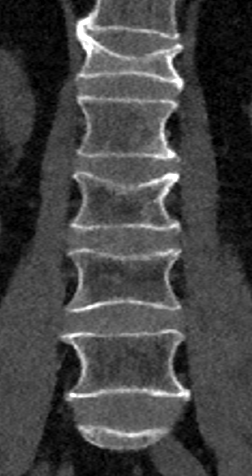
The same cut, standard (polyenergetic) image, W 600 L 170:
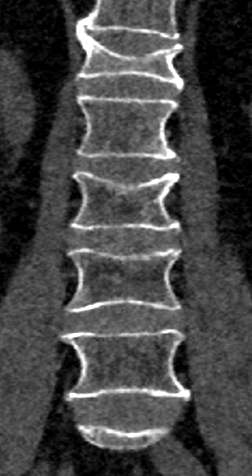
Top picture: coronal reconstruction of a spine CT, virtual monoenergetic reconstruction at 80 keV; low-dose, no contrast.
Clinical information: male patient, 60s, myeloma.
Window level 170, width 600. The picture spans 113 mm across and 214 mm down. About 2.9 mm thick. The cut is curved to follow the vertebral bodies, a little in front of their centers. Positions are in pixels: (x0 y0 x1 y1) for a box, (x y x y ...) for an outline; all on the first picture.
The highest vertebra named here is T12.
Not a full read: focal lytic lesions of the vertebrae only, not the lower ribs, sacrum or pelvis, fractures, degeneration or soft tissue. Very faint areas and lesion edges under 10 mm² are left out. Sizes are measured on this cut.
Levels shown: T12 to L5.
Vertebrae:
T12: (78 0 178 38); L1: (78 29 183 88); L2: (77 96 176 159); L3: (72 173 178 230); L4: (66 248 180 311); L5: (61 329 189 398)
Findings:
10 by 6 mm focal osteolytic lesion, at (120 202 141 214).
Summary: one focal osteolytic lesion.